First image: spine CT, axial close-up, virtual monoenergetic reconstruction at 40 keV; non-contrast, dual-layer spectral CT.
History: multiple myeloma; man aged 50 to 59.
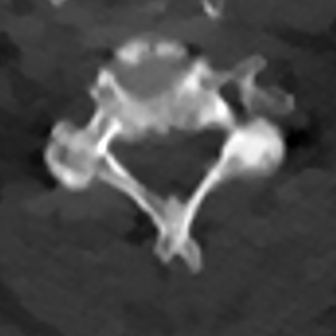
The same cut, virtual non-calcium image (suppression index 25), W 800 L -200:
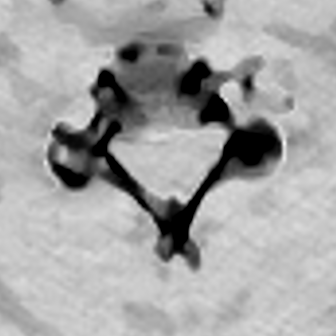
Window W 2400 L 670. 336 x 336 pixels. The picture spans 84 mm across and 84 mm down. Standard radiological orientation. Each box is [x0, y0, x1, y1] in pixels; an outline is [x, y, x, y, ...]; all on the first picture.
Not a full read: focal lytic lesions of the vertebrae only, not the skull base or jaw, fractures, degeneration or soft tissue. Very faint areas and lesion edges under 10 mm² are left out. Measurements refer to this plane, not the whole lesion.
The slice lies in the cervical spine.
Vertebra: [44, 59, 293, 269].
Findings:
No lytic lesion is recorded on this cut.